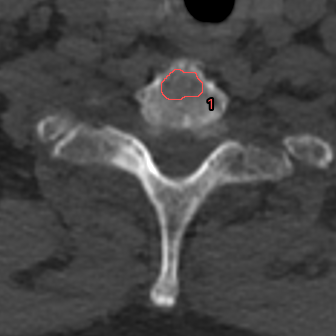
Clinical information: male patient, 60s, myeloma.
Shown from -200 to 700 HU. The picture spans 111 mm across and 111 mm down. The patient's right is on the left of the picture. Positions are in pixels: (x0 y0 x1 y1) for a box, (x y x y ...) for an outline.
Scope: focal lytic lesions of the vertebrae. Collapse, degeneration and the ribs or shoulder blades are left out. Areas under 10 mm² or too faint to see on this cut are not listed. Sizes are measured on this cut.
Spine CT, axial close-up, virtual monoenergetic reconstruction at 120 keV; low-dose technique without contrast.
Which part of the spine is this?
Cervical and thoracic spine.
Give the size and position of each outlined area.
1. Osteolytic lesion, 13 x 9 mm, at (162 70 201 98).